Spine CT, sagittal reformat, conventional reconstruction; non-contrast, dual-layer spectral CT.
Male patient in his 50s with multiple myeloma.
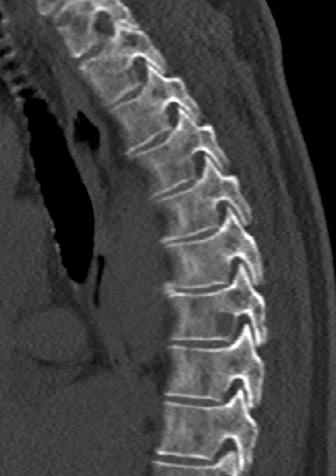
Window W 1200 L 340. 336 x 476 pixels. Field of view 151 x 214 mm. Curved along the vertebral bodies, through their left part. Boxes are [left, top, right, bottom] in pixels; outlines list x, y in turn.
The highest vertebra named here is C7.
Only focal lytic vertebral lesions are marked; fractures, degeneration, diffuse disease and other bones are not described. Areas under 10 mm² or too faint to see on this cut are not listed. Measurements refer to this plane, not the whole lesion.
The image shows C7 to T10.
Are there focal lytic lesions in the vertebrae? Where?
| Label | Size on this cut | Position |
|---|---|---|
| focal lytic lesion | 6 x 3 mm | [128, 69, 135, 81] |
| focal lytic lesion | 8 x 4 mm | [179, 143, 194, 155] |
| focal lytic lesion | 10 x 7 mm, mean about 60 HU | [217, 313, 232, 335] |
| focal lytic lesion | 5 x 3 mm | [231, 291, 239, 299] |
| focal lytic lesion | 8 x 3 mm | [202, 374, 209, 390] |
| focal lytic lesion | 5 x 3 mm | [194, 435, 201, 444] |